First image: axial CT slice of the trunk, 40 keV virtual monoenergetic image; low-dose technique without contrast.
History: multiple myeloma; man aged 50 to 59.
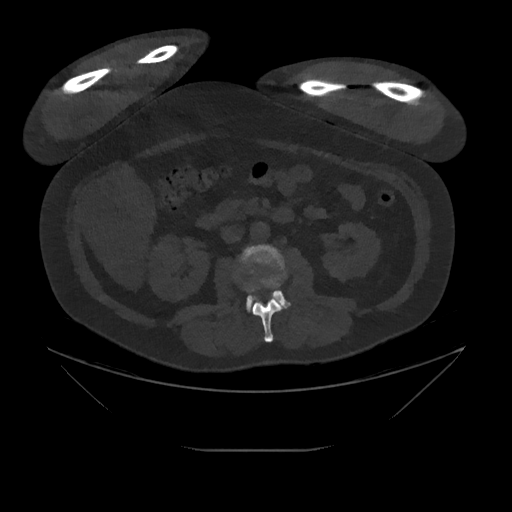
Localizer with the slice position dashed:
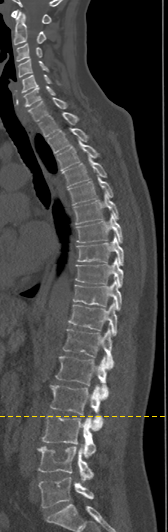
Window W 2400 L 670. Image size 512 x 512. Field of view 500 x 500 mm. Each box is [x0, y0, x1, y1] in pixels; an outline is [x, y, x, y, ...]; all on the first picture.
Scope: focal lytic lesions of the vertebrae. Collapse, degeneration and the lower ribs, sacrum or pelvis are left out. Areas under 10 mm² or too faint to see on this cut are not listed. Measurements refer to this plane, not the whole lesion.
Levels in the slice: L2 and L3.
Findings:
No focal lytic lesion is marked on this image.